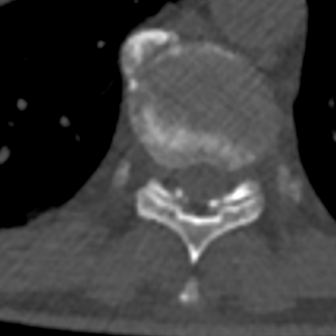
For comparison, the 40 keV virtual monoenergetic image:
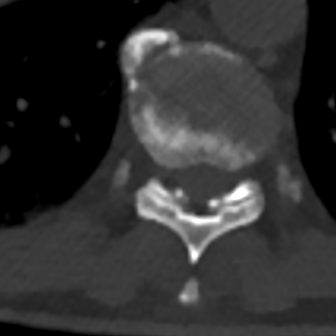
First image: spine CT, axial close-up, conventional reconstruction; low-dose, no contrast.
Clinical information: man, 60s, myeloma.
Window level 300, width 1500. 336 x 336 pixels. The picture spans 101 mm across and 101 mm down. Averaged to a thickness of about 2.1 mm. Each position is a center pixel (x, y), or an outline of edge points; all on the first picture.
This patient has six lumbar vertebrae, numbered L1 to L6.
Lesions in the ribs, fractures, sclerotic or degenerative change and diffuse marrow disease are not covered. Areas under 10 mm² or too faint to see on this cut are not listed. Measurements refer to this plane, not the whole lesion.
The slice lies in the thoracic spine.
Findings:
No lytic lesion is recorded on this cut.